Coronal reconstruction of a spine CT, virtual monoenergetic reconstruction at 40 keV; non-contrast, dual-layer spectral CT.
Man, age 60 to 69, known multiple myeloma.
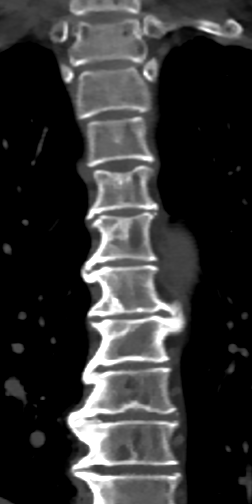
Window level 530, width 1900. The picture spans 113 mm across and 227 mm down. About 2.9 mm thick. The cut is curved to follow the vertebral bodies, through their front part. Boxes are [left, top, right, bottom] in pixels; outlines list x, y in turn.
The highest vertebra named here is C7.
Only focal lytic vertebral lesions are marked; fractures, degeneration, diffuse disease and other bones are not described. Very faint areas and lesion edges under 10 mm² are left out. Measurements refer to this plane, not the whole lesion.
Levels shown: C7 to T10.
Spine lesions on this image:
0.5 x 0.3 cm osteolytic lesion, at [82, 27, 88, 37]. 0.8 x 0.4 cm osteolytic lesion, at [131, 232, 140, 248]. Osteolytic lesion, 0.9 x 0.4 cm, in 2 parts (size of the first), [129, 392, 149, 403] and [124, 376, 138, 389]. 1.6 x 1.2 cm osteolytic lesion, outline [133, 429, 138, 429, 141, 434, 141, 441, 136, 447, 143, 451, 143, 457, 130, 456, 124, 459, 118, 459, 118, 449, 120, 446, 125, 445, 130, 450, 135, 448, 133, 445, 135, 439].
Summary: four osteolytic lesions. The largest measures 1.6 x 1.2 cm.